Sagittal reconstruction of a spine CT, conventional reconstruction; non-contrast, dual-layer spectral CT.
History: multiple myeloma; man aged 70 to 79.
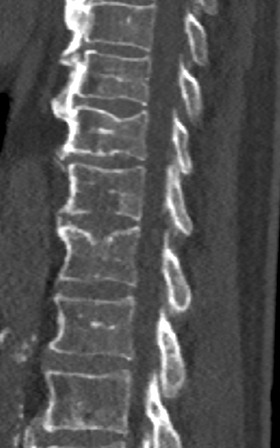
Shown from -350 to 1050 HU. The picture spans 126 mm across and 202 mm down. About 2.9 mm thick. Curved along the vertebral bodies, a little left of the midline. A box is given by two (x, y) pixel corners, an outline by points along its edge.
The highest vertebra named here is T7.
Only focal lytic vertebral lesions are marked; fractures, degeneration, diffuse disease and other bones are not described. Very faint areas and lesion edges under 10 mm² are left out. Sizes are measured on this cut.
Vertebrae in view: T7 to L3.
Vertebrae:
T7: (74, 0)-(215, 13); T8: (63, 0)-(207, 65); T9: (53, 50)-(202, 121); T10: (52, 103)-(192, 174); T11: (61, 164)-(192, 234); T12: (56, 222)-(192, 313); L1: (49, 295)-(185, 396); L2: (41, 371)-(181, 447); L3: (23, 429)-(150, 447)
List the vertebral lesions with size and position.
16 x 7 mm lytic lesion, outline (96, 60) (98, 60) (104, 71) (92, 75) (97, 81) (96, 88) (91, 93) (85, 93) (84, 87) (88, 83) (89, 70). Lytic lesion, 18 x 8 mm, at (80, 110)-(97, 149). 25 x 17 mm lytic lesion, at (76, 169)-(118, 210). 8 x 5 mm lytic lesion, at (60, 336)-(77, 348). 5 x 2 mm lytic lesion, at (65, 314)-(75, 319). 10 x 7 mm lytic lesion, at (54, 377)-(70, 399).
Total: six lytic lesions. The largest measures 25 x 17 mm.